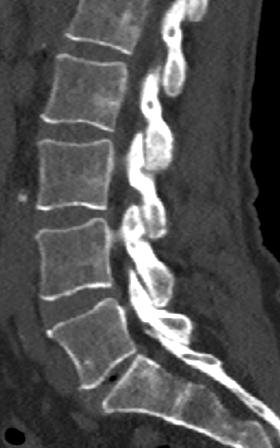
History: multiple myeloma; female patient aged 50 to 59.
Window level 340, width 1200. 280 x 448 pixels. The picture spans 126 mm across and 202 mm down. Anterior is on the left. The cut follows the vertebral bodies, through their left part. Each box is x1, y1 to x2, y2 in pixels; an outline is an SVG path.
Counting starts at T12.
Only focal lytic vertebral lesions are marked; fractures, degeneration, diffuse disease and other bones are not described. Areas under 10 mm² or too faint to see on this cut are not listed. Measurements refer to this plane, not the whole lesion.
Spine CT, sagittal reformat, standard (polyenergetic) image; non-contrast, dual-layer spectral CT.
Levels shown: T12 to L5.
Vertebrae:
T12: x1=187 y1=0 x2=208 y2=20
L1: x1=66 y1=0 x2=184 y2=95
L2: x1=40 y1=54 x2=173 y2=170
L3: x1=36 y1=132 x2=167 y2=238
L4: x1=36 y1=205 x2=173 y2=306
L5: x1=46 y1=270 x2=191 y2=389
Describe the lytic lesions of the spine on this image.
0.6 x 0.3 cm osteolytic lesion, at x1=68 y1=78 x2=76 y2=88. 0.7 x 0.5 cm osteolytic lesion, at x1=82 y1=266 x2=93 y2=277.
Summary: two osteolytic lesions.